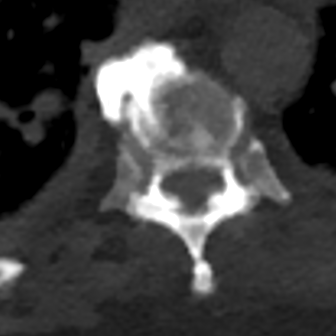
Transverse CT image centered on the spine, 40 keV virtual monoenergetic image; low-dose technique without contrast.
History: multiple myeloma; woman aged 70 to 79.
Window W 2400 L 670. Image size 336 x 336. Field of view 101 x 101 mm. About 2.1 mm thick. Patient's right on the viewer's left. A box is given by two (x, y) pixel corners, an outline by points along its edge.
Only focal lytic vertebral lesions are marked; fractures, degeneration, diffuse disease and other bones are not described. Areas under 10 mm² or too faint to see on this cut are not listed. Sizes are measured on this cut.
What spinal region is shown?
Region: thoracic spine.
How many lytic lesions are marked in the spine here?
One focal osteolytic lesion.
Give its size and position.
15 mm focal osteolytic lesion, outline (177, 88) (184, 90) (181, 104) (174, 110) (181, 127) (171, 136) (169, 107) (160, 102).